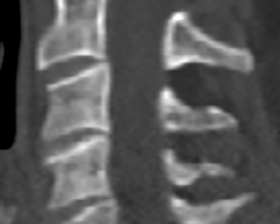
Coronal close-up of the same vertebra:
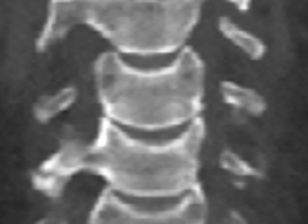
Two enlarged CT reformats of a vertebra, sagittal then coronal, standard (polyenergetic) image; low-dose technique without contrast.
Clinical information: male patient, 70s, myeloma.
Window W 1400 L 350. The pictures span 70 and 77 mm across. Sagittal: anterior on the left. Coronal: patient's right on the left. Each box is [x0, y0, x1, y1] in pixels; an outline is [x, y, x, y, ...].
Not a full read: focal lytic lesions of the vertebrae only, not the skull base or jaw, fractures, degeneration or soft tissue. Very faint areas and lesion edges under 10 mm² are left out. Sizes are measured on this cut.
Region: cervical spine.
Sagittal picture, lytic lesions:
No lytic lesion was outlined on this cut.
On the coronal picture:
No focal lytic lesion is marked on this image.